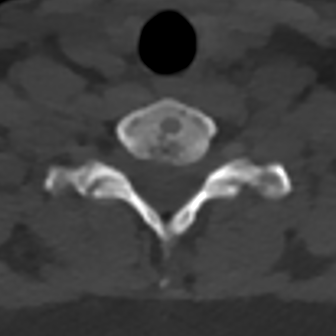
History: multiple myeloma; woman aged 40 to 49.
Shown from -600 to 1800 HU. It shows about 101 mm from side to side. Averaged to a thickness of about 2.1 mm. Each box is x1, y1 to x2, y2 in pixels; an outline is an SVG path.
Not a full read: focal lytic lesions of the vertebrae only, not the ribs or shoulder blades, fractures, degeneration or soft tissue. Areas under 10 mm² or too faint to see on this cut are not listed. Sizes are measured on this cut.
Axial CT of the spine, zoomed in, 40 keV virtual monoenergetic image; low-dose technique without contrast.
Cervical and thoracic spine.
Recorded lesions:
| Label | Size on this cut | Position |
|---|---|---|
| osteolytic lesion | 10 x 5 mm | x1=150 y1=143 x2=182 y2=158 |
| osteolytic lesion | 6 x 5 mm | x1=160 y1=117 x2=179 y2=132 |